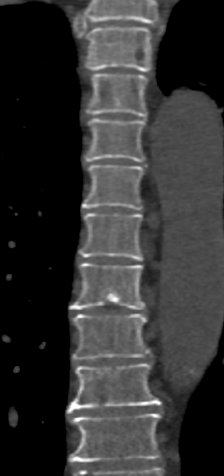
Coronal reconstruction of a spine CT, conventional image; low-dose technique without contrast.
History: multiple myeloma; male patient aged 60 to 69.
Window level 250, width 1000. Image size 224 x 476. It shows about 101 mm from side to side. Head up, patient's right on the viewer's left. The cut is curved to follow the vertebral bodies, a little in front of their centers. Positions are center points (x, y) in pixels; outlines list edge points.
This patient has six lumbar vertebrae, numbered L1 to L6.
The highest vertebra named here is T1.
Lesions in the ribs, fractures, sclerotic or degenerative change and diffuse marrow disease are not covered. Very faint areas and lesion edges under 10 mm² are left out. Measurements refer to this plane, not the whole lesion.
Vertebrae in view: T1 to T11.
Recorded lesions:
| Finding | Size | Location |
|---|---|---|
| osteolytic lesion | 6 x 4 mm | center (139, 53) |
| osteolytic lesion | 8 x 5 mm | center (104, 90) |